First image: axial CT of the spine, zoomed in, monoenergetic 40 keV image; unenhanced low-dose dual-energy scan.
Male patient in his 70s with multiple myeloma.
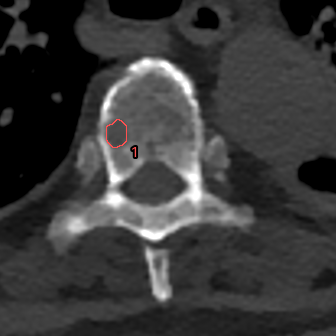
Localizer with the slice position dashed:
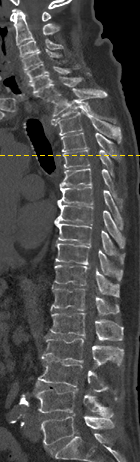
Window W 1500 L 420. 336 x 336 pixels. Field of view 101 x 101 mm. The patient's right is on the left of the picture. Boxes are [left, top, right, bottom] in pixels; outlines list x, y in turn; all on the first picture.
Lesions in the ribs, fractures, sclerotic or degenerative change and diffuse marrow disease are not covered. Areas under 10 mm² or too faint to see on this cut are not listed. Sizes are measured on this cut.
The slice cuts parts of T4 and T5.
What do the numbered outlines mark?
1. 8 x 6 mm focal osteolytic lesion, at [107, 120, 125, 146].